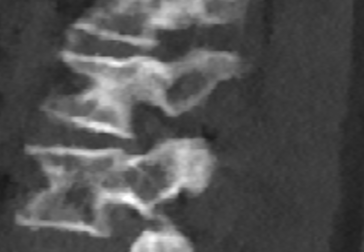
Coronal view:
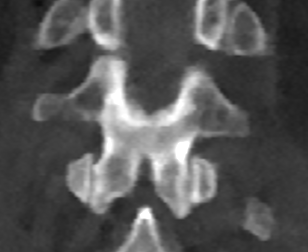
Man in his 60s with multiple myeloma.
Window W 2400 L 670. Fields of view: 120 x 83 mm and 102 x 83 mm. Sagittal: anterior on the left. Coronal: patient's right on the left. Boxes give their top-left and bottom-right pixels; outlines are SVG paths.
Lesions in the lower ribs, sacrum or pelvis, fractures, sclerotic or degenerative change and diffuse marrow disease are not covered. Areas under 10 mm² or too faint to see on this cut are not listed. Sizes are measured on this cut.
Spine CT, one level in sagittal and coronal reformats, virtual monoenergetic reconstruction at 40 keV; low-dose technique without contrast.
Thoracic and lumbar spine.
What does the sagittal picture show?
Focal lytic lesion, 11 mm, at x1=113 y1=12 x2=145 y2=35. 13 mm focal lytic lesion, at x1=167 y1=73 x2=203 y2=99. Focal lytic lesion, 14 mm, at x1=64 y1=183 x2=91 y2=221. Focal lytic lesion, 5 mm, at x1=149 y1=164 x2=162 y2=179.
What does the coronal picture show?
Focal lytic lesion, 8 mm, at x1=78 y1=87 x2=101 y2=106.
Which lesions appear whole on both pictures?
Sagittal x1=167 y1=73 x2=203 y2=99 matches coronal x1=78 y1=87 x2=101 y2=106; AP 12 mm, transverse 8 mm, craniocaudal 9 mm.